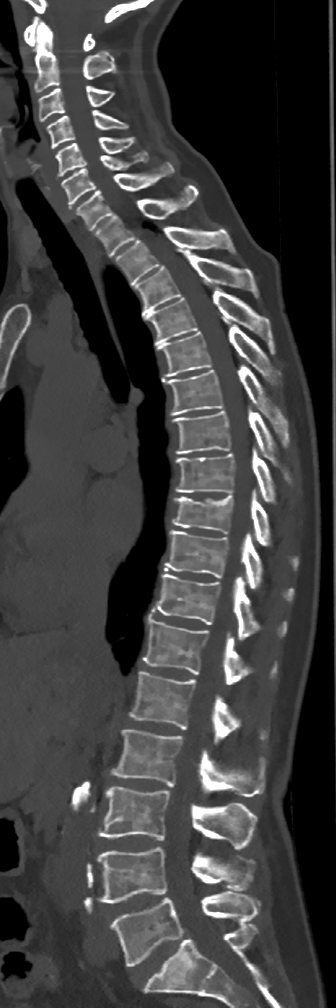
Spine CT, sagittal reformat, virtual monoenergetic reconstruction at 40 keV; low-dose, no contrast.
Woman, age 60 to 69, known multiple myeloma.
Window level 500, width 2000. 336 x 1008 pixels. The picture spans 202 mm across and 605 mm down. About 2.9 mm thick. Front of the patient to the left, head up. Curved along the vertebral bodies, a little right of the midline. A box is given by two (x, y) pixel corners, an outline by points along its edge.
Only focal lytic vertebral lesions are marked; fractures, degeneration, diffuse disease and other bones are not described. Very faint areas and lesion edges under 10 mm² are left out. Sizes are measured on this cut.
The image shows C1 to L5.
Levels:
C1: (23, 17)-(94, 50); C2: (34, 21)-(115, 91); C3: (38, 86)-(113, 121); C4: (47, 110)-(128, 147); C5: (56, 137)-(134, 175); C6: (62, 152)-(146, 206); C7: (77, 167)-(172, 230); T1: (95, 185)-(198, 255); T2: (116, 227)-(232, 284); T3: (136, 251)-(256, 315); T4: (145, 290)-(274, 352); T5: (158, 320)-(279, 383); T6: (168, 366)-(289, 446); T7: (174, 412)-(289, 479); T8: (176, 449)-(274, 500); T9: (173, 491)-(297, 565); T10: (165, 532)-(292, 601); T11: (156, 575)-(286, 639); T12: (142, 618)-(248, 684); L1: (129, 672)-(237, 737); L2: (113, 730)-(265, 796); L3: (99, 787)-(256, 849); L4: (98, 847)-(251, 902); L5: (111, 892)-(258, 965)
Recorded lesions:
0.5 x 0.3 cm lytic lesion, at (156, 315)-(162, 320). 0.5 x 0.3 cm lytic lesion, at (204, 437)-(209, 444). Lytic lesion, 0.6 x 0.4 cm, at (184, 463)-(190, 471). 0.6 x 0.3 cm lytic lesion, at (175, 556)-(183, 560). Lytic lesion, 1.0 x 0.6 cm, at (162, 600)-(176, 609). Lytic lesion, 0.6 x 0.3 cm, at (190, 584)-(196, 592). Lytic lesion, 0.6 x 0.2 cm, at (152, 637)-(155, 646). Lytic lesion, 0.5 x 0.4 cm, at (178, 655)-(185, 661). Lytic lesion, 0.5 x 0.4 cm, at (129, 884)-(136, 890). Lytic lesion, 1.6 x 1.0 cm, at (158, 905)-(177, 929).
In all, ten lytic lesions on this image. The largest measures 1.6 x 1.0 cm.